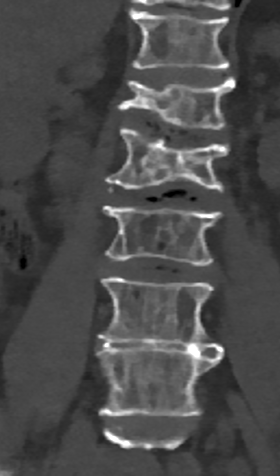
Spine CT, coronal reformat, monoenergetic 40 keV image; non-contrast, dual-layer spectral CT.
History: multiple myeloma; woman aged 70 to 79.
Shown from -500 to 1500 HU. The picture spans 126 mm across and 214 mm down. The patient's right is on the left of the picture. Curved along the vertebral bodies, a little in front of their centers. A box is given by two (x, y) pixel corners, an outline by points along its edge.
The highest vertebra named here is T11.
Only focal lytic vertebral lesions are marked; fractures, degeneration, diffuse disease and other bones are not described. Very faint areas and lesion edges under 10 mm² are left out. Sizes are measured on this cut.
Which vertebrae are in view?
Levels shown: T11 to L5.
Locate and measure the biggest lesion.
24 by 8 mm focal osteolytic lesion, in 2 parts (size of the first), (177, 288)-(195, 340) and (133, 287)-(141, 297).
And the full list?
17 by 9 mm focal osteolytic lesion, at (150, 22)-(170, 58).
6 by 4 mm focal osteolytic lesion, at (157, 100)-(169, 108).
14 by 8 mm focal osteolytic lesion, at (194, 94)-(213, 121).
17 by 8 mm focal osteolytic lesion, at (131, 145)-(147, 182).
8 by 5 mm focal osteolytic lesion, in 2 parts (size of the first), (194, 165)-(210, 178) and (155, 170)-(165, 178).
21 by 15 mm focal osteolytic lesion, in 5 parts (size of the first), (125, 214)-(160, 252), (177, 227)-(195, 245), (155, 231)-(169, 252), (166, 215)-(180, 225) and (115, 239)-(121, 251).
24 by 8 mm focal osteolytic lesion, in 2 parts (size of the first), (177, 288)-(195, 340) and (133, 287)-(141, 297).
9 by 4 mm focal osteolytic lesion, at (114, 360)-(123, 379).
7 by 5 mm focal osteolytic lesion, at (127, 390)-(138, 404).